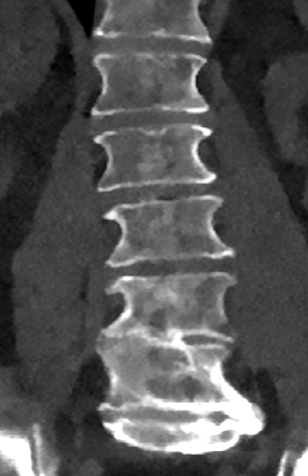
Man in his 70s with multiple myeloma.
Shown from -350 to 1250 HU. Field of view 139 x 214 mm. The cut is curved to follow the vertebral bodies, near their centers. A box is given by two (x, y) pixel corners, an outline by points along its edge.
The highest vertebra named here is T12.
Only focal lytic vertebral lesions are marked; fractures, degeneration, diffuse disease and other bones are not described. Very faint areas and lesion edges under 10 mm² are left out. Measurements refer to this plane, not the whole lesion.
Coronal CT reformat of the spine, virtual monoenergetic reconstruction at 40 keV; low-dose technique without contrast.
The image shows T12 to L5.
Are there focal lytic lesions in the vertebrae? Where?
Osteolytic lesion, 7 by 5 mm, at (176, 59)-(190, 69). Osteolytic lesion, 5 by 3 mm, at (166, 161)-(175, 168). 7 by 4 mm osteolytic lesion, at (174, 229)-(187, 242). Osteolytic lesion, 9 by 5 mm, at (133, 298)-(144, 316). Osteolytic lesion, 10 by 8 mm, at (148, 309)-(164, 331). Osteolytic lesion, 11 by 9 mm, at (180, 376)-(201, 400).
Summary: six osteolytic lesions.